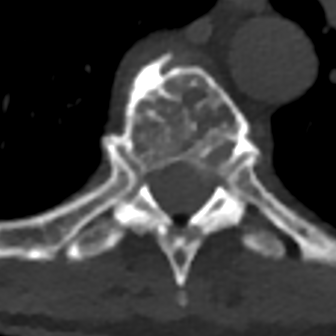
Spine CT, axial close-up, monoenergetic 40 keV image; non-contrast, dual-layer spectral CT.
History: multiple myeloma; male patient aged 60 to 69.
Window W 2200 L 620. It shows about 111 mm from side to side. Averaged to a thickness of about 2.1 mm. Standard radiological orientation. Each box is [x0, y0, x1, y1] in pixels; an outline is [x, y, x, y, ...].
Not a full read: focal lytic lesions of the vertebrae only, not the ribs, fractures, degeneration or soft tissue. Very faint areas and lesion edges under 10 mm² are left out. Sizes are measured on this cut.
Thoracic spine.
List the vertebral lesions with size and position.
- 0.4 x 0.3 cm lytic lesion, at [135, 143, 145, 153].
- 1.1 x 0.6 cm lytic lesion, outline [190, 89, 200, 89, 206, 95, 190, 108, 183, 106, 177, 111, 176, 106, 182, 102, 182, 94].
- 1.5 x 0.8 cm lytic lesion, outline [222, 104, 234, 117, 234, 123, 230, 126, 222, 121, 215, 127, 207, 129, 201, 138, 195, 138, 197, 120, 207, 110, 216, 115].
- 1.0 x 0.5 cm lytic lesion, at [209, 143, 233, 165].